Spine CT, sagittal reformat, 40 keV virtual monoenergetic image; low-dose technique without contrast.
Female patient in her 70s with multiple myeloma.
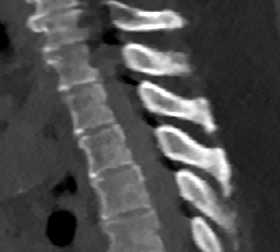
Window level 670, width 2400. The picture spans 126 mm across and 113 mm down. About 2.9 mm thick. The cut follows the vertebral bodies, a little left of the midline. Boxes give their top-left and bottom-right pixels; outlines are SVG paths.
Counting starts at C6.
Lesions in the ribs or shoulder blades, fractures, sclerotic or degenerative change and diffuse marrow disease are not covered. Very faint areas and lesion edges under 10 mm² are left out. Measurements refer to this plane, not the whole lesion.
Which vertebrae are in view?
Vertebrae in view: C6 to T5.
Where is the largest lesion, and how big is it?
Focal lytic lesion, 5 x 3 mm, at x1=95 y1=153 x2=102 y2=161.